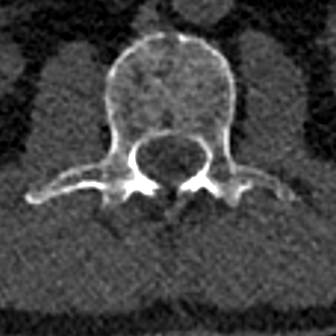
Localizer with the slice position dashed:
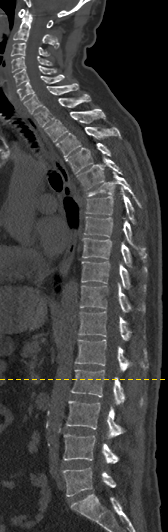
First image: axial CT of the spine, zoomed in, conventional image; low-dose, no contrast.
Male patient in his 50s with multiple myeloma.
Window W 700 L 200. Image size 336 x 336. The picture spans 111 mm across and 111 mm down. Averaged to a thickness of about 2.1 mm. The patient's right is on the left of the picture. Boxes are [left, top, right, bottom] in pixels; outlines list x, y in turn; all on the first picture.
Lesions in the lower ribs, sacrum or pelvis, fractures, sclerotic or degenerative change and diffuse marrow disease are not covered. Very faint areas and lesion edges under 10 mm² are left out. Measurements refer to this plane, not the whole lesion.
Level: L2.
Spine lesions on this image:
Lytic lesion, 9 by 5 mm, outline [133, 65, 140, 66, 143, 77, 149, 84, 145, 90, 139, 90, 132, 82].
Lytic lesion, 6 by 4 mm, at [162, 109, 173, 126].